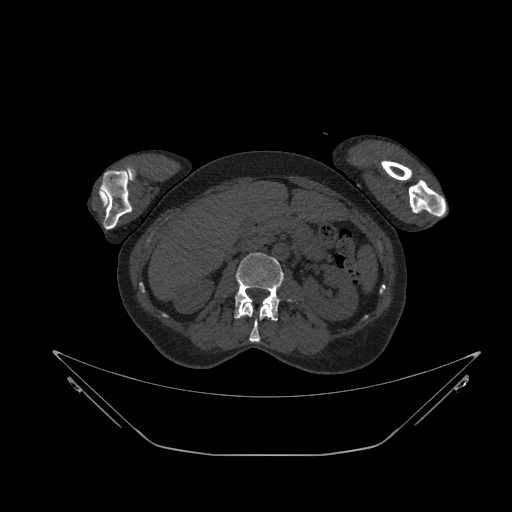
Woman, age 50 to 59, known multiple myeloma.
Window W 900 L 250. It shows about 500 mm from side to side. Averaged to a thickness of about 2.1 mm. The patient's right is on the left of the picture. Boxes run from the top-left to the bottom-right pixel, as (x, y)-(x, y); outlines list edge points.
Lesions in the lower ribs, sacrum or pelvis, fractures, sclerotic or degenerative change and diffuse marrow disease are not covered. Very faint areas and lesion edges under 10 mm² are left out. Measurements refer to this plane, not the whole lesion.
Transverse CT image of the body, standard (polyenergetic) image; unenhanced low-dose dual-energy scan.
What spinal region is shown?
The slice lies in the lumbar spine.
The slice cuts parts of L2 and L3.
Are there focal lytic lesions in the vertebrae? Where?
No lytic lesion was outlined on this cut.